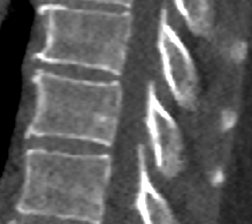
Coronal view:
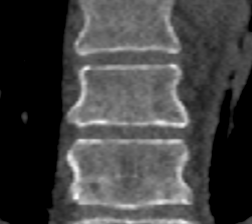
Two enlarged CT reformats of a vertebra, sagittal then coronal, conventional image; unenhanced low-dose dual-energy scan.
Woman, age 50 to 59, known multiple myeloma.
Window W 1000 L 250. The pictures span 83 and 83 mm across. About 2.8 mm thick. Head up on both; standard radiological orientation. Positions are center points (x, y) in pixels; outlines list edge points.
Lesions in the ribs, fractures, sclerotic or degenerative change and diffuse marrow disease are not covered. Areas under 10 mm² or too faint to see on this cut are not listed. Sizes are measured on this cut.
The pictures show the thoracic spine.
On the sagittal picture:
No focal lytic lesion is marked on this image.
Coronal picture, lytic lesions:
No focal lytic lesion is marked on this image.